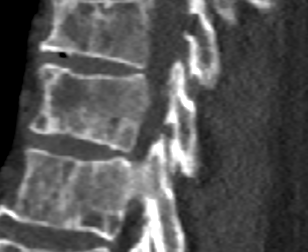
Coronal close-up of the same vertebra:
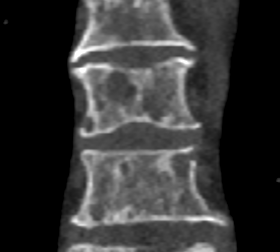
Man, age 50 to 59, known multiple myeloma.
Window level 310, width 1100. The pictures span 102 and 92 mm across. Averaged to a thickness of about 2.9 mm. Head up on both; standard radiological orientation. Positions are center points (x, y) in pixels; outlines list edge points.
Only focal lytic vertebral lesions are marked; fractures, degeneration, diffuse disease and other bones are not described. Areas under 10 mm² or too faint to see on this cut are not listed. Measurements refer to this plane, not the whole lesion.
Two enlarged CT reformats of a vertebra, sagittal then coronal, conventional image; low-dose technique without contrast.
The pictures show the thoracic spine.
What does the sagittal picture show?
12 x 6 mm focal osteolytic lesion, in 2 parts (size of the first), center (74, 32) and center (107, 40); mean about 90 HU.
4 x 4 mm focal osteolytic lesion, at center (85, 9).
14 x 10 mm focal osteolytic lesion, at center (69, 94); mean about 60 HU.
4 x 3 mm focal osteolytic lesion, at center (67, 168).
6 x 5 mm focal osteolytic lesion, at center (92, 219).
5 x 3 mm focal osteolytic lesion, at center (112, 222).
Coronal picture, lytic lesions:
- 18 x 9 mm focal osteolytic lesion, at center (120, 23); mean about 90 HU.
- 5 x 2 mm focal osteolytic lesion, at center (87, 124).
- 14 x 11 mm focal osteolytic lesion, at center (115, 89); mean about 60 HU.
- 9 x 7 mm focal osteolytic lesion, at center (154, 106); mean about 60 HU.
- 12 x 5 mm focal osteolytic lesion, at center (97, 201).
- 9 x 6 mm focal osteolytic lesion, at center (184, 164).
- 6 x 5 mm focal osteolytic lesion, at center (186, 200).
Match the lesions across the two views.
The lesion at center (69, 94) (sagittal) is the one at center (115, 89) (coronal): 10 mm front to back, 14 mm side to side, 13 mm tall.
The lesion at center (67, 168) (sagittal) is the one at center (97, 201) (coronal): 3 mm front to back, 6 mm side to side, 12 mm tall.